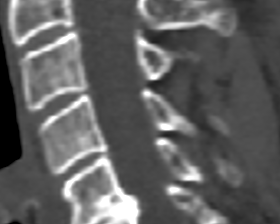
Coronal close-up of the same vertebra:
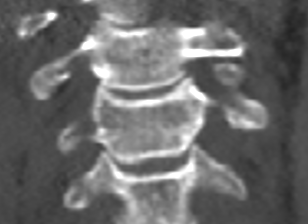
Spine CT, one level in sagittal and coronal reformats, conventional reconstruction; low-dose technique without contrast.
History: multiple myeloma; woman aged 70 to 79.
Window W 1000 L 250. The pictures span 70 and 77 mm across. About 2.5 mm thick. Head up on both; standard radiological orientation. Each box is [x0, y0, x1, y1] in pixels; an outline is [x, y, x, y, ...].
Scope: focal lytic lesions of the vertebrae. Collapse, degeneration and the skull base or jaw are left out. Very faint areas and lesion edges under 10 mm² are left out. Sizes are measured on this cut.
The pictures show the cervical spine.
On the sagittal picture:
No lytic lesion is recorded on this cut.
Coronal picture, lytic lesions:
No focal lytic lesion is marked on this image.